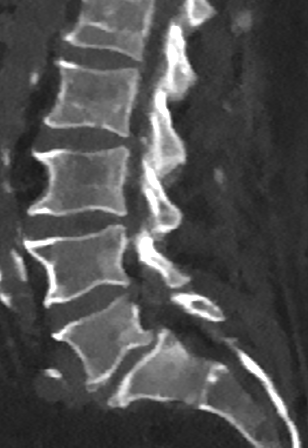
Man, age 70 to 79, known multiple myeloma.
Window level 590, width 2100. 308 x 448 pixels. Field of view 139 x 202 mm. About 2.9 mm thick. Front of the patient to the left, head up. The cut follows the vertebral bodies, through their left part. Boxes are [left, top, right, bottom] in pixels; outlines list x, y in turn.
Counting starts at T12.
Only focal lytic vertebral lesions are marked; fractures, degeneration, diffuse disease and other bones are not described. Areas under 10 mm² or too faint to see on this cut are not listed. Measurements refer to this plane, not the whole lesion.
Sagittal reconstruction of a spine CT, virtual monoenergetic reconstruction at 40 keV; unenhanced low-dose dual-energy scan.
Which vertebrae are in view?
The image shows T12 to L5.
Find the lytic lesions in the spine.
No lytic lesion was outlined on this cut.